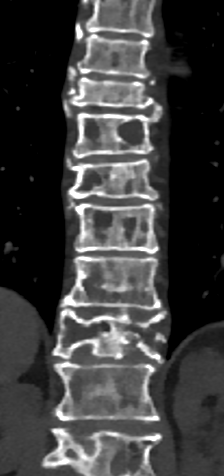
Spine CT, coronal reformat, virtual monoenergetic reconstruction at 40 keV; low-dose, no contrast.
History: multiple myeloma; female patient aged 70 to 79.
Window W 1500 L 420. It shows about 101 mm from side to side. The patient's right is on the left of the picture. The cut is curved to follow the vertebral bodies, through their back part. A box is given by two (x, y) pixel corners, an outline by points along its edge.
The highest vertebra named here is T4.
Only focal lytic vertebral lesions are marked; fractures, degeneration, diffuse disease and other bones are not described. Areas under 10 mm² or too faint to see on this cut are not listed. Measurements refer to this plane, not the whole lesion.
The image shows T4 to L1.
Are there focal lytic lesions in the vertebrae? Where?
| Finding | Size | Location |
|---|---|---|
| focal osteolytic lesion | partly visible | (121, 0)-(131, 15) |
| focal osteolytic lesion | 7 mm | (112, 52)-(119, 66) |
| focal osteolytic lesion | 16 mm | seen as 2 separate areas, of which the first was measured, (118, 120)-(144, 149) and (84, 118)-(100, 145) |
| focal osteolytic lesion | 12 mm | (78, 171)-(100, 191) |
| focal osteolytic lesion | 6 mm | (125, 181)-(131, 193) |
| focal osteolytic lesion | 15 mm | (93, 210)-(111, 243) |
| focal osteolytic lesion | 11 mm | seen as 3 separate areas, of which the first was measured, (123, 218)-(135, 240), (141, 218)-(146, 232) and (136, 238)-(146, 245) |
| focal osteolytic lesion | 17 mm | (82, 264)-(105, 301) |
| focal osteolytic lesion | 14 mm | seen as 2 separate areas, of which the first was measured, (62, 318)-(90, 346) and outline (151, 324) (155, 324) (157, 327) (155, 341) (158, 346) (156, 350) (144, 342) (137, 332) (126, 329) (126, 326) (128, 325) (135, 325) (146, 330) |
| focal osteolytic lesion | 13 mm | (69, 374)-(83, 402) |
| focal osteolytic lesion | 8 mm | (119, 393)-(135, 407) |
| focal osteolytic lesion | 6 mm | (65, 449)-(77, 459) |
| focal osteolytic lesion | partly visible | (110, 442)-(142, 475) |